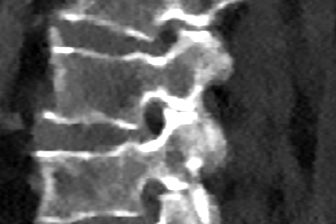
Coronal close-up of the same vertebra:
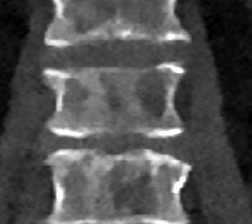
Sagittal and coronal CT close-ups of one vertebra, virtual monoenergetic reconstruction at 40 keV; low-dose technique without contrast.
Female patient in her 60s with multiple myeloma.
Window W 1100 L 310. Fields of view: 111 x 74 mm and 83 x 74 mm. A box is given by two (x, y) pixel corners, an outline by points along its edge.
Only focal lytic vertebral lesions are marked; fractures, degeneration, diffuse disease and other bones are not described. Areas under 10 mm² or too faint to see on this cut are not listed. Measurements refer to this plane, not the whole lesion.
Lumbar spine.
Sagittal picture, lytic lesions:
16 x 9 mm focal lytic lesion, outline (131, 77) (140, 83) (139, 94) (128, 97) (129, 106) (122, 107) (113, 115) (106, 115) (97, 107) (110, 97) (106, 93) (106, 88) (119, 86) (125, 79).
17 x 11 mm focal lytic lesion, at (54, 162)-(101, 194).
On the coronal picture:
10 x 7 mm focal lytic lesion, at (142, 93)-(164, 118).
16 x 14 mm focal lytic lesion, at (111, 173)-(156, 214).
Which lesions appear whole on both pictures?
The lesion at (97, 77)-(140, 115) (sagittal) is the one at (142, 93)-(164, 118) (coronal): 14 mm front to back, 7 mm side to side, 13 mm tall.